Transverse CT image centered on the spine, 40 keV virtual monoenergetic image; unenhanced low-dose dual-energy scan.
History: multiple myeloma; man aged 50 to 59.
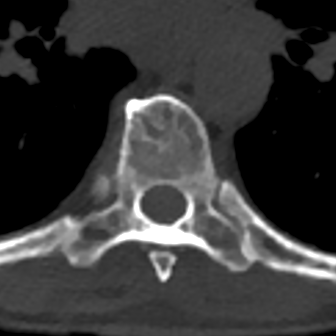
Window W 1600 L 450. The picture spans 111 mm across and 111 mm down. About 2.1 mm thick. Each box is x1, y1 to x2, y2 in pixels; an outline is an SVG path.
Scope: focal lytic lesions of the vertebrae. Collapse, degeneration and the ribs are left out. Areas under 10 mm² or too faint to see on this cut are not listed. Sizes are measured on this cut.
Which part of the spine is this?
The slice lies in the thoracic spine.
The vertebra's cross-section is at x1=65 y1=94 x2=251 y2=270.
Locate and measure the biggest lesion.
Focal lytic lesion, 14 x 6 mm, outline M181 111H184L196 125V133L202 140L201 148L195 151L192 150L189 137L181 127H178V114Z.
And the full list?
- Focal lytic lesion, 9 x 4 mm, at x1=142 y1=116 x2=165 y2=137.
- Focal lytic lesion, 14 x 6 mm, outline M181 111H184L196 125V133L202 140L201 148L195 151L192 150L189 137L181 127H178V114Z.